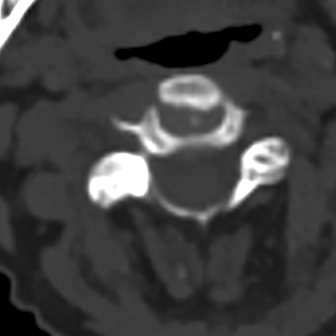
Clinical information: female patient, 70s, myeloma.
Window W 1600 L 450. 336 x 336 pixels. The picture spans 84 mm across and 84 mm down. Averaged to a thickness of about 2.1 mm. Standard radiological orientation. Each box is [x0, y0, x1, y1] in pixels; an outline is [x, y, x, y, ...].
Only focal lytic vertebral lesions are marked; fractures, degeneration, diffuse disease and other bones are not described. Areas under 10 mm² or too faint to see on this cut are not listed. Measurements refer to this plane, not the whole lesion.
Axial CT of the spine, zoomed in, virtual monoenergetic reconstruction at 40 keV; unenhanced low-dose dual-energy scan.
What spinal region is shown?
Region: cervical spine.
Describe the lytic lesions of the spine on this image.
No focal lytic lesion is marked on this image.